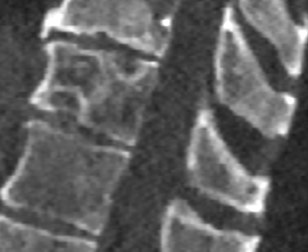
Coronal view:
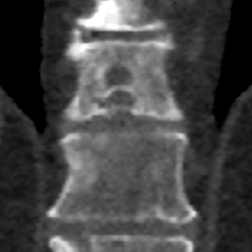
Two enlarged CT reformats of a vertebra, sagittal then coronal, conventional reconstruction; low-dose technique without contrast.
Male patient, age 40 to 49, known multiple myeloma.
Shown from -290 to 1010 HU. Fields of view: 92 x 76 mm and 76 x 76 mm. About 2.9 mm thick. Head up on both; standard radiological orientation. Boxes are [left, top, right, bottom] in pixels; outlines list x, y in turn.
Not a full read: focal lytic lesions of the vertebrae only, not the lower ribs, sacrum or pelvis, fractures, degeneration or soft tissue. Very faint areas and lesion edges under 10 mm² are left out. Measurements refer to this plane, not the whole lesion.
The pictures show the thoracic and lumbar spine.
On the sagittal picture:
0.8 x 0.5 cm focal osteolytic lesion, at [51, 92, 76, 107].
1.1 x 0.5 cm focal osteolytic lesion, at [57, 68, 93, 86]; attenuation near 60 HU.
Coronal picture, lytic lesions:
- 0.8 x 0.4 cm focal osteolytic lesion, at [107, 91, 133, 105].
- 0.7 x 0.5 cm focal osteolytic lesion, at [108, 67, 130, 84].
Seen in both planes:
The lesion at [51, 92, 76, 107] (sagittal) is the one at [107, 91, 133, 105] (coronal): 8 mm front to back, 8 mm side to side, 5 mm tall.
The lesion at [57, 68, 93, 86] (sagittal) is the one at [108, 67, 130, 84] (coronal): 11 mm front to back, 7 mm side to side, 6 mm tall.